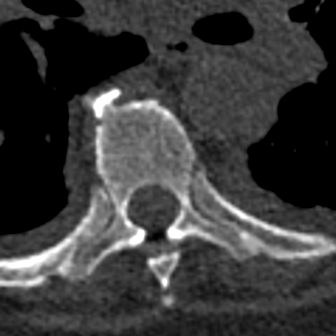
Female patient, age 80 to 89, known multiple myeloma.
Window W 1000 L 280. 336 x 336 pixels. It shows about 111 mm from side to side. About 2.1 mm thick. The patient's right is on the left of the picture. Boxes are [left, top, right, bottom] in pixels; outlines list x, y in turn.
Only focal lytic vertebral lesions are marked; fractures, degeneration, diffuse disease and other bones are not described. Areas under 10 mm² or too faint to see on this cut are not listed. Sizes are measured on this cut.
Axial CT slice, enlarged on the vertebra, standard (polyenergetic) image; low-dose technique without contrast.
Thoracic spine.
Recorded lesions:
No lytic lesion is recorded on this cut.